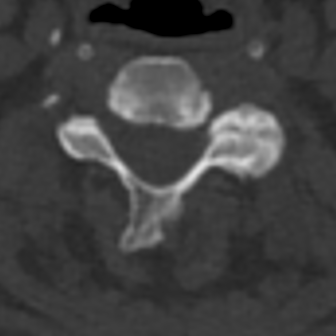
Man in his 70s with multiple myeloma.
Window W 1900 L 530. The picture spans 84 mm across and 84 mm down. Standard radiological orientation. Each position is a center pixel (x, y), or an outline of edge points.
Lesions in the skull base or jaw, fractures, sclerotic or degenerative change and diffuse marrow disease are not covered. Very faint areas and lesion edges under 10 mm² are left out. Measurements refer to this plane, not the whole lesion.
Spine CT, axial close-up, conventional image; low-dose, no contrast.
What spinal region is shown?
Cervical spine.
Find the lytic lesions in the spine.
No lytic lesion is recorded on this cut.